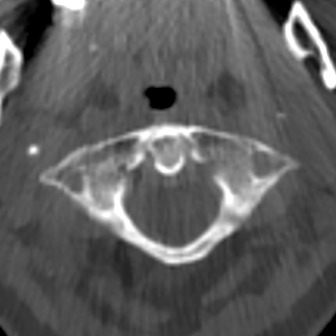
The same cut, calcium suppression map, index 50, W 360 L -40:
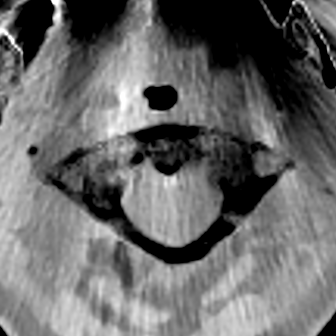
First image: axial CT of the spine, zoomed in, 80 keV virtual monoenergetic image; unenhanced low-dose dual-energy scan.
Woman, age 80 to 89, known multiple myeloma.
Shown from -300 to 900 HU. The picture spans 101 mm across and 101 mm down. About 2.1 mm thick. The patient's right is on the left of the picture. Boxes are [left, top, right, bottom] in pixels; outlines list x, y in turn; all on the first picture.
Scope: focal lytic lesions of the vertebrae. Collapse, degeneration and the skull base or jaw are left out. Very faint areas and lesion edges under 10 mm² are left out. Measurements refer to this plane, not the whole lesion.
Levels in the slice: C1 and C2.
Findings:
No focal lytic lesion is marked on this image.